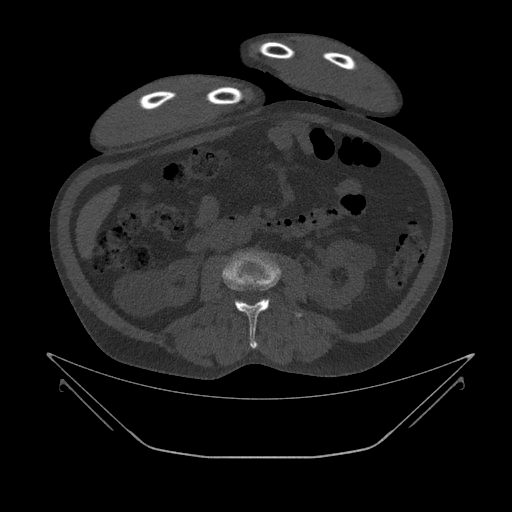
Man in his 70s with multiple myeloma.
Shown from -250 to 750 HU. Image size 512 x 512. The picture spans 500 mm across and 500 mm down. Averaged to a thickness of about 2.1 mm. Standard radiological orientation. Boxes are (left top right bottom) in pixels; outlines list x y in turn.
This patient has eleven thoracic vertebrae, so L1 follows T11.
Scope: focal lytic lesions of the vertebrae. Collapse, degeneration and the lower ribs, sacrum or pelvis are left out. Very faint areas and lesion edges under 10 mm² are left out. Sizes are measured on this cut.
Transverse CT image of the body, 120 keV virtual monoenergetic image; low-dose technique without contrast.
Lumbar spine.
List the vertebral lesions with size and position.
No lytic lesion was outlined on this cut.